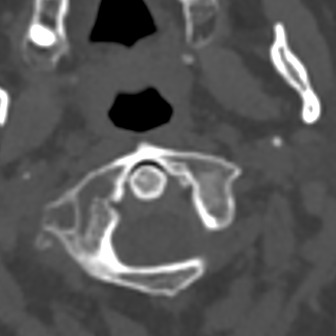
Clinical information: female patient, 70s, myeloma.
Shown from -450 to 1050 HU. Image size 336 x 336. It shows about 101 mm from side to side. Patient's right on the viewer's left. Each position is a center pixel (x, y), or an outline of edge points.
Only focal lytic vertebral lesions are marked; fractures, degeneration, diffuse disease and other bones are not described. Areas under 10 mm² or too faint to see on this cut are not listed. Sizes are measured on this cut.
Axial CT slice, enlarged on the vertebra, conventional image; low-dose, no contrast.
The slice cuts parts of C1 and C2.
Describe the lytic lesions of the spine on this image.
18 x 7 mm focal lytic lesion, outline (101, 175) (110, 183) (110, 189) (104, 196) (95, 195) (91, 199) (87, 208) (87, 222) (84, 231) (81, 231) (80, 195) (92, 179).
Summary: one focal lytic lesion.